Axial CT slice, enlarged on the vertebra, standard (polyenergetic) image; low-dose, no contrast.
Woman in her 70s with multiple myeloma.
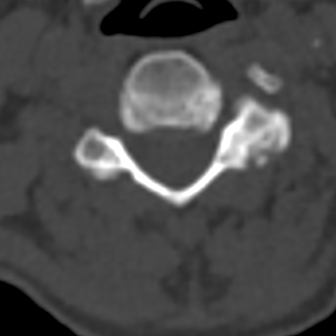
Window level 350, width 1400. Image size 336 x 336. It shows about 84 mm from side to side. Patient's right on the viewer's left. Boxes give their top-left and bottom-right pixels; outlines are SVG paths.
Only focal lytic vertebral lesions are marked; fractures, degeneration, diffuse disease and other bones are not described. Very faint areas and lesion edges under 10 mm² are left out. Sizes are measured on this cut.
Cervical spine.
Levels in the slice: C4 and C5.
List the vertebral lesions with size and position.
No lytic lesion is recorded on this cut.